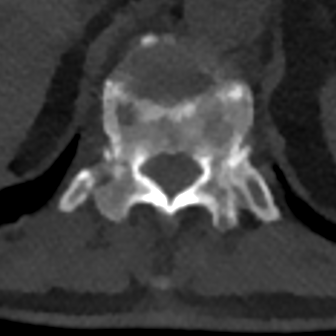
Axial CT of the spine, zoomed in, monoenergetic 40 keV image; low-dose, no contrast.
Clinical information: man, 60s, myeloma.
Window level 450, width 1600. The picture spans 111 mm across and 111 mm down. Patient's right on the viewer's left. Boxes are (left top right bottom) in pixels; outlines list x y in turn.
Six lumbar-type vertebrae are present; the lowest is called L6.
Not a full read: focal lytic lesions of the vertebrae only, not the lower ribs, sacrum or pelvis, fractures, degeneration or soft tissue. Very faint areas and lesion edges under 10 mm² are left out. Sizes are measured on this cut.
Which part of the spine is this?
Region: thoracic spine.
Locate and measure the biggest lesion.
- Focal osteolytic lesion, 8 x 6 mm, at (116 104 134 124).